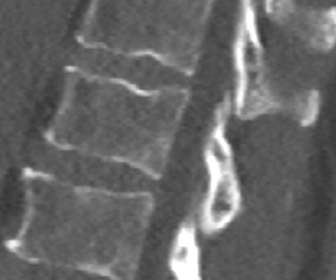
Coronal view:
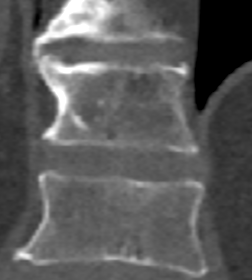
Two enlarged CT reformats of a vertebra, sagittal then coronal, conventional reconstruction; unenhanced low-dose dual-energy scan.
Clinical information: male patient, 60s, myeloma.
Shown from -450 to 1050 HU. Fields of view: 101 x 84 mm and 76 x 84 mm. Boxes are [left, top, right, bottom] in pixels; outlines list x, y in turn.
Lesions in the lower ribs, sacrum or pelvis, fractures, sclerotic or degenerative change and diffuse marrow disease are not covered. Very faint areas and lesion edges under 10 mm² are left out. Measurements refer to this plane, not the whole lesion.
The pictures show the thoracic and lumbar spine.
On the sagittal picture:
| Label | Size on this cut | Position |
|---|---|---|
| lytic lesion | 5 x 4 mm | [78, 83, 91, 99] |
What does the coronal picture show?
| Label | Size on this cut | Position |
|---|---|---|
| lytic lesion | 5 x 4 mm | [81, 106, 97, 121] |
| lytic lesion | 10 x 6 mm | [127, 76, 158, 96] |
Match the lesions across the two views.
The lesion at [78, 83, 91, 99] (sagittal) is the one at [127, 76, 158, 96] (coronal): 4 mm front to back, 9 mm side to side, 6 mm tall.